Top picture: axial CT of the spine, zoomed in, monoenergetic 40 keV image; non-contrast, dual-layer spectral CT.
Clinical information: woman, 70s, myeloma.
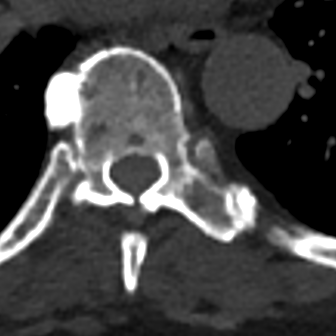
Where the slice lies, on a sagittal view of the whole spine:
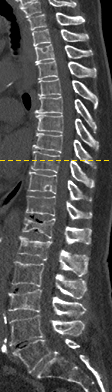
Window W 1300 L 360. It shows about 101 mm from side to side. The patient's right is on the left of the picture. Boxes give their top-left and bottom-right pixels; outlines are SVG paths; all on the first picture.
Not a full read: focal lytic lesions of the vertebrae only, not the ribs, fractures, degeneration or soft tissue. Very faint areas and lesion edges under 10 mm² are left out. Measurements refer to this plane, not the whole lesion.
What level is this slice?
Levels in the slice: T8 and T9.
T9 lies at x1=45 y1=48 x2=240 y2=239.
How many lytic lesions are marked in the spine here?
Two focal lytic lesions.
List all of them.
- Focal lytic lesion, 0.9 x 0.5 cm, at x1=88 y1=122 x2=107 y2=147.
- Focal lytic lesion, 0.4 x 0.2 cm, at x1=128 y1=135 x2=142 y2=143.